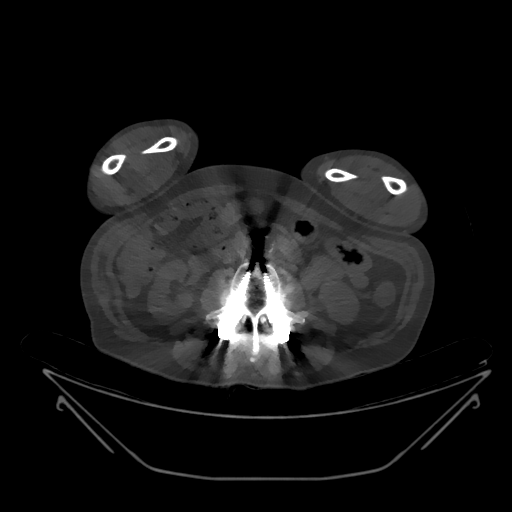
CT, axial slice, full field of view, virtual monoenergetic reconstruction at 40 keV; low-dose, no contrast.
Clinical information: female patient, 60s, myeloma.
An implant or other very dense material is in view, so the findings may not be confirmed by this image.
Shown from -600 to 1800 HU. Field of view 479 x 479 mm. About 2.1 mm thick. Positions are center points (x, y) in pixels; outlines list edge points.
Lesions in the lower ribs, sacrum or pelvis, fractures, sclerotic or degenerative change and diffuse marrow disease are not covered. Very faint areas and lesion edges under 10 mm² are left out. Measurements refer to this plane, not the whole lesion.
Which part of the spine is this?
Lumbar spine.
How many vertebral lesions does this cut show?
No lytic lesion was outlined on this cut.